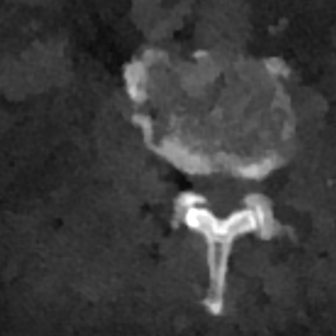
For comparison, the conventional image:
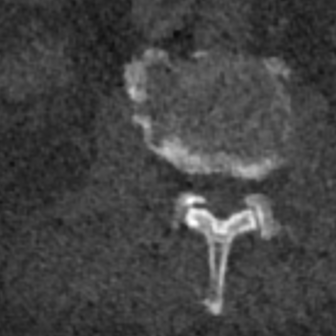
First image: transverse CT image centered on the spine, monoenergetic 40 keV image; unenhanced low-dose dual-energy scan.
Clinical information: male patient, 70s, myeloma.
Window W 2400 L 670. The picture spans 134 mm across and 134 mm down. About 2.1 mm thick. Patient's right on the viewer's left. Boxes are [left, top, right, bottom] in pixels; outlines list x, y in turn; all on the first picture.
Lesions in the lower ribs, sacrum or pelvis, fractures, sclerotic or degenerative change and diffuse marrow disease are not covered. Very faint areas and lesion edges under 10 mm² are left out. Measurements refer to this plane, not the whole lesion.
Lumbar spine.
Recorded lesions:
No lytic lesion is recorded on this cut.